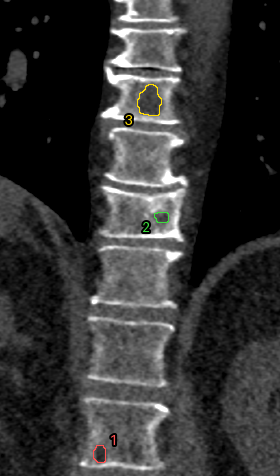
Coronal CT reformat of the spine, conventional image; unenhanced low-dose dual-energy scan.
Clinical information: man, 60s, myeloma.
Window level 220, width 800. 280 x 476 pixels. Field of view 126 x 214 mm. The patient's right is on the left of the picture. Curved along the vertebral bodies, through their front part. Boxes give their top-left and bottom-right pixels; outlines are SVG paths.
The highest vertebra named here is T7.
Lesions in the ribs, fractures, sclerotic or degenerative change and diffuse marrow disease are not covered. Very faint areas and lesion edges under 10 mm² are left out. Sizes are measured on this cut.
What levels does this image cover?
Levels shown: T7 to L2.
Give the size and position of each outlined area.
1. Osteolytic lesion, 8 x 5 mm, at x1=94 y1=446 x2=104 y2=461.
2. Osteolytic lesion, 6 x 4 mm, at x1=155 y1=213 x2=167 y2=221.
3. Osteolytic lesion, 14 x 10 mm, at x1=138 y1=85 x2=160 y2=114; about 20 HU inside.